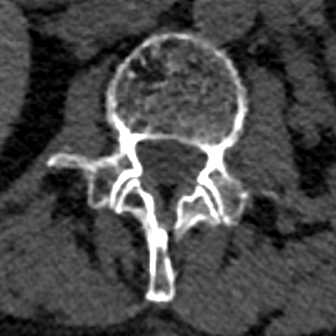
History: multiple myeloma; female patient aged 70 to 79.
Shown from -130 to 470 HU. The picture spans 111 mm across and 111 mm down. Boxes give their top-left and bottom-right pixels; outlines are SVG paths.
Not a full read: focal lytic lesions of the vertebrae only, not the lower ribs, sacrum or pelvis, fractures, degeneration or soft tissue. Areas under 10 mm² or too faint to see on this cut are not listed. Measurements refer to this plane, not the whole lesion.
Axial CT slice, enlarged on the vertebra, conventional reconstruction; low-dose, no contrast.
Region: lumbar spine.
The slice cuts parts of L1 and L2.
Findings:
Focal osteolytic lesion, 19 x 12 mm, outline M169 39H176L179 45L171 48L162 60L166 78L151 83L136 80L135 72L128 65L134 59H138L144 65V49H148L154 59L160 58L163 54L161 48L163 42Z.